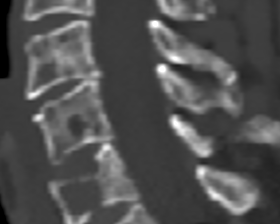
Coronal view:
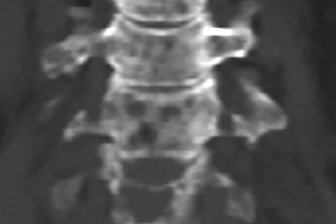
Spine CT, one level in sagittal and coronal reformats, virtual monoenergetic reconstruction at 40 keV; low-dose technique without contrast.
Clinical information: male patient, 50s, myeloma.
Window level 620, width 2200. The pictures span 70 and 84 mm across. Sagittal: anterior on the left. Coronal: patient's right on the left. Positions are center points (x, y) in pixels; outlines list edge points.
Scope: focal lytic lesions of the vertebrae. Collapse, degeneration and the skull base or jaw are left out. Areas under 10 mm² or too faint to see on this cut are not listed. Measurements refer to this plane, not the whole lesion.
The pictures show the cervical spine.
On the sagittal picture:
5 x 4 mm lytic lesion, at center (45, 73).
5 x 4 mm lytic lesion, at center (77, 125).
14 x 10 mm lytic lesion, at center (81, 189).
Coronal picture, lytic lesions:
- 7 x 4 mm lytic lesion, at center (143, 134).
- Partly shown lytic lesion, at center (145, 201).
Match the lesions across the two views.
Sagittal center (77, 125) matches coronal center (143, 134); AP 5 mm, transverse 7 mm, craniocaudal 6 mm.